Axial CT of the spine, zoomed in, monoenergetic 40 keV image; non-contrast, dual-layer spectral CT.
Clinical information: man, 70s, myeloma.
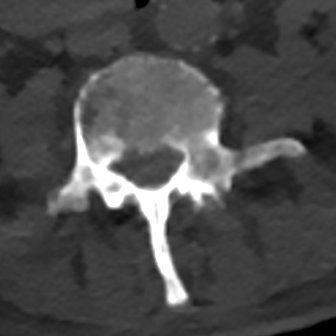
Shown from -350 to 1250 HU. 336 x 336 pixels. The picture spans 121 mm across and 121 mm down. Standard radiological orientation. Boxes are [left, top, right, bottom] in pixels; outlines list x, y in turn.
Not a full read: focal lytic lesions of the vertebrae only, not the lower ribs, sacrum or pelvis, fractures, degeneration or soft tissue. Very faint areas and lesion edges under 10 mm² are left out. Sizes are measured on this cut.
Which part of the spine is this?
The slice lies in the lumbar spine.
The slice passes through L4.
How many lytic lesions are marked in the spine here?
One focal lytic lesion.
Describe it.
Focal lytic lesion, 18 by 9 mm, outline [100, 84, 119, 90, 119, 100, 116, 97, 104, 100, 98, 106, 97, 117, 92, 119, 94, 124, 84, 124, 82, 121, 84, 113, 82, 103, 84, 100, 90, 101, 91, 93, 94, 90, 97, 91].